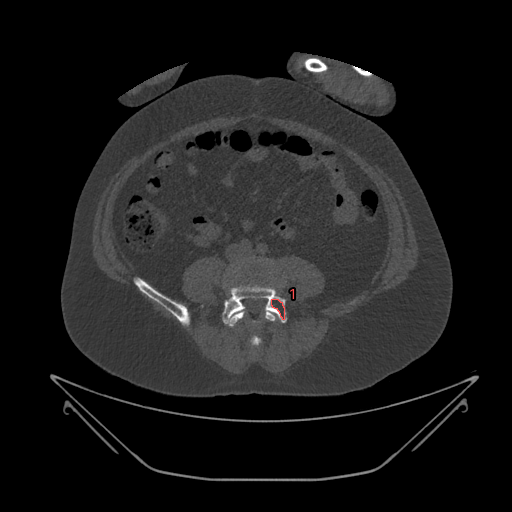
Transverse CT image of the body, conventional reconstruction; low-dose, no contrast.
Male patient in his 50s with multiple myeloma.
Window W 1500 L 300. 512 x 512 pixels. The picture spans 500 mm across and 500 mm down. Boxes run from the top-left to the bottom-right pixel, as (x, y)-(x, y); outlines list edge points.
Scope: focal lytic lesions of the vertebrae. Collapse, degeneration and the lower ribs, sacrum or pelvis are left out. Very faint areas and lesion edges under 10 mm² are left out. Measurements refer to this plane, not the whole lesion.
The slice lies in the lumbar spine.
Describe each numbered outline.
1. Lytic lesion, 21 by 9 mm, at (272, 300)-(283, 318).